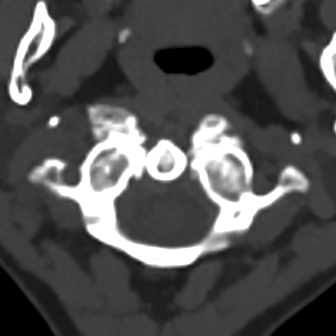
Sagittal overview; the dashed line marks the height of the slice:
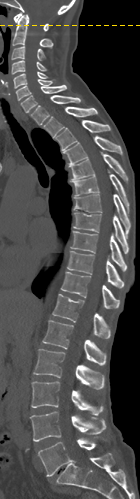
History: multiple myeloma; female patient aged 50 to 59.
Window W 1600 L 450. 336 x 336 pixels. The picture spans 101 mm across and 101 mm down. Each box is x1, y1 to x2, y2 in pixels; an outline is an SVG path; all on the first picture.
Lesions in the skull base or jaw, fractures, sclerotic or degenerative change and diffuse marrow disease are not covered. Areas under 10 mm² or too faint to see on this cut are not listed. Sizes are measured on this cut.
First image: spine CT, axial close-up, 40 keV virtual monoenergetic image; low-dose technique without contrast.
Levels in the slice: C1 and C2.
Spine lesions on this image:
No lytic lesion is recorded on this cut.